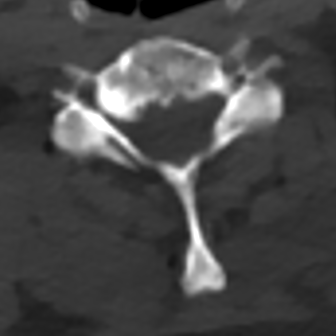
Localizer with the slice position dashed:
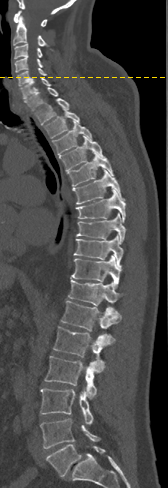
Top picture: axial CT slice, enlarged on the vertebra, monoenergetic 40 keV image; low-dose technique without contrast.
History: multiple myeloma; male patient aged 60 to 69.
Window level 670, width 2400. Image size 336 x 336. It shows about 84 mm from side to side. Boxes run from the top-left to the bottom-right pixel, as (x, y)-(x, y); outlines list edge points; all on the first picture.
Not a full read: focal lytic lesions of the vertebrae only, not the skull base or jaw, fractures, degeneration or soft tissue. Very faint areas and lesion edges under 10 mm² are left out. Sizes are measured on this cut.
Levels in the slice: C5 and C6.
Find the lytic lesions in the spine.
No lytic lesion is recorded on this cut.